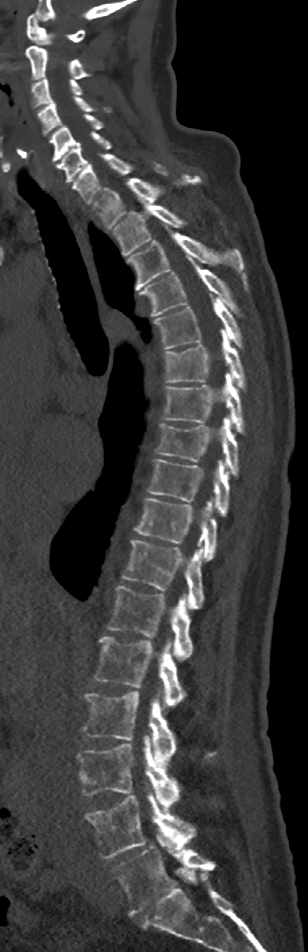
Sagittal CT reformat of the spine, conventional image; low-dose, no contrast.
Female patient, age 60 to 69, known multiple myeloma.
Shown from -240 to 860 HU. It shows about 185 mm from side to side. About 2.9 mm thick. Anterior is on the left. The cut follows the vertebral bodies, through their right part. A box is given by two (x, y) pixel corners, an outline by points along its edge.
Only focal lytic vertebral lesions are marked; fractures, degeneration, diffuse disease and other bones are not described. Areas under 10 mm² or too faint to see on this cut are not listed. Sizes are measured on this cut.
The image shows C1 to L5.
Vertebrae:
C1: (27, 14)-(83, 44)
C2: (26, 45)-(86, 78)
C3: (31, 79)-(80, 106)
C4: (37, 97)-(107, 135)
C5: (50, 114)-(101, 160)
C6: (57, 131)-(111, 182)
C7: (72, 154)-(165, 203)
T1: (94, 176)-(199, 227)
T2: (112, 203)-(183, 255)
T3: (127, 234)-(246, 288)
T4: (141, 258)-(235, 315)
T5: (153, 299)-(241, 348)
T6: (164, 330)-(244, 387)
T7: (163, 374)-(243, 432)
T8: (156, 418)-(238, 475)
T9: (146, 460)-(228, 515)
T10: (135, 499)-(217, 559)
T11: (122, 541)-(204, 608)
T12: (107, 586)-(192, 660)
L1: (94, 638)-(183, 705)
L2: (83, 692)-(176, 765)
L3: (78, 736)-(178, 811)
L4: (85, 795)-(196, 857)
L5: (115, 846)-(215, 911)
Spine lesions on this image:
| Finding | Size | Location |
|---|---|---|
| focal lytic lesion | 0.7 x 0.5 cm | (68, 154)-(77, 164) |
| focal lytic lesion | 1.3 x 1.0 cm | (142, 250)-(158, 269) |
| focal lytic lesion | 0.6 x 0.4 cm | (171, 405)-(177, 413) |
| focal lytic lesion | 1.1 x 0.8 cm | (176, 432)-(192, 446) |
| focal lytic lesion | 0.7 x 0.5 cm | (181, 484)-(189, 494) |
| focal lytic lesion | 1.1 x 0.6 cm | (111, 646)-(127, 656) |
| focal lytic lesion | 0.6 x 0.4 cm | (135, 654)-(144, 660) |
| focal lytic lesion | 2.2 x 1.4 cm | outline (98, 757) (102, 757) (106, 760) (109, 760) (109, 762) (113, 765) (109, 771) (116, 772) (118, 776) (117, 780) (109, 785) (107, 785) (107, 781) (110, 779) (110, 774) (104, 769) (104, 766) (101, 766) (98, 775) (94, 776) (90, 776) (84, 769) (89, 764) (93, 763) |
| focal lytic lesion | 0.9 x 0.5 cm | in 2 parts (size of the first), (114, 814)-(126, 826) and (129, 804)-(135, 814) |